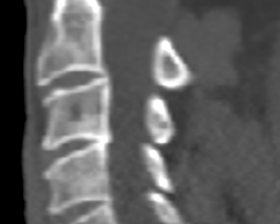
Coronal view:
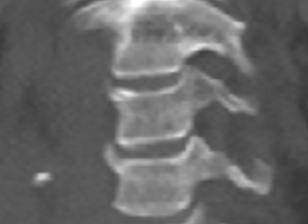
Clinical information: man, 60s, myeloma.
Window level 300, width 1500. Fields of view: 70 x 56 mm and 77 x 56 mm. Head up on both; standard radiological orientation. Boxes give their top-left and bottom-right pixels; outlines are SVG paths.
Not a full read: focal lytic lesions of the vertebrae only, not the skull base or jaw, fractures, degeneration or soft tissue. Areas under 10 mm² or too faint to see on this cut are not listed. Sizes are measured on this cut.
Spine CT, one level in sagittal and coronal reformats, standard (polyenergetic) image; low-dose technique without contrast.
Cervical spine.
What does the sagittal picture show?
No lytic lesion was outlined on this cut.
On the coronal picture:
No focal lytic lesion is marked on this image.